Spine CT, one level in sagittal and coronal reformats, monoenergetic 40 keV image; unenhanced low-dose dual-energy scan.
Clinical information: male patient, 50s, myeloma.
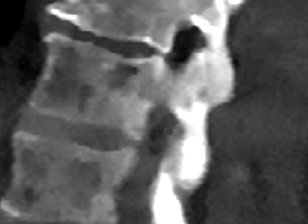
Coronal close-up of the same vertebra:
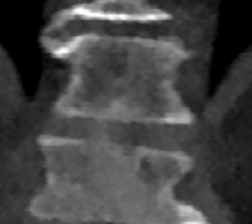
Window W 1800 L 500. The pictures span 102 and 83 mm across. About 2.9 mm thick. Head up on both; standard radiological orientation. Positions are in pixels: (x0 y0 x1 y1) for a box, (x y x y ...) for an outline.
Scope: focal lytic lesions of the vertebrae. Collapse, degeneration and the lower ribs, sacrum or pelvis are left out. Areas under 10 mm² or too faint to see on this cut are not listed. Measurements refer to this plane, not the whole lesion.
The pictures show the thoracic and lumbar spine.
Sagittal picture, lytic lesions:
2.1 x 1.4 cm focal osteolytic lesion, outline (68 49 72 49 77 56 74 63 77 80 88 84 92 89 92 94 86 99 86 105 82 111 78 109 76 96 61 99 58 96 49 95 46 90 46 86 54 77 54 68 66 64). Focal osteolytic lesion, 1.0 x 0.6 cm, at (111 64 136 86). 0.5 x 0.4 cm focal osteolytic lesion, at (23 188 37 201).
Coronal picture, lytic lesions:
Focal osteolytic lesion, 2.0 x 1.0 cm, at (84 49 127 101). 0.9 x 0.6 cm focal osteolytic lesion, at (138 157 158 183).
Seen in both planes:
The lesion at (46 49 92 111) (sagittal) is the one at (84 49 127 101) (coronal): 15 mm front to back, 14 mm side to side, 21 mm tall.